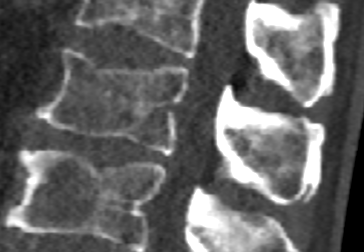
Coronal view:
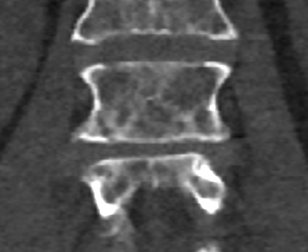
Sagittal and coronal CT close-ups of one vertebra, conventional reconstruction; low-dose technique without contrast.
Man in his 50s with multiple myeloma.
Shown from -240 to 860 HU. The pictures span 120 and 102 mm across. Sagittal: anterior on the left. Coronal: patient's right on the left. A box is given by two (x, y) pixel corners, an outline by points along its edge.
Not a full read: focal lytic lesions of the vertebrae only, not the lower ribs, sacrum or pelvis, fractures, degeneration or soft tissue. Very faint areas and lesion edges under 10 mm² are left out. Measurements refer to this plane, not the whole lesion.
Lumbar spine.
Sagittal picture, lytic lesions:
- Focal lytic lesion, 6 x 4 mm, at (307, 53)-(320, 68).
- Focal lytic lesion, 8 x 6 mm, seen as 2 separate areas, of which the first was measured, (111, 82)-(132, 100) and (72, 67)-(96, 80).
- Focal lytic lesion, 5 x 3 mm, at (119, 113)-(131, 122).
- Focal lytic lesion, 16 x 9 mm, seen as 2 separate areas, of which the first was measured, outline (167, 105) (171, 107) (164, 115) (163, 126) (167, 143) (162, 144) (157, 140) (153, 144) (143, 144) (140, 140) (142, 125) (150, 122) (148, 116) (154, 108) and outline (168, 74) (179, 78) (179, 88) (170, 100) (161, 101) (158, 100) (159, 98) (168, 88) (165, 83) (165, 77); attenuation near 100 HU.
- Focal lytic lesion, 23 x 19 mm, seen as 2 separate areas, of which the first was measured, outline (65, 160) (72, 160) (78, 166) (81, 173) (79, 177) (86, 184) (78, 192) (78, 198) (91, 200) (92, 211) (81, 222) (56, 222) (48, 217) (31, 217) (45, 208) (32, 205) (40, 203) (46, 197) (37, 193) (37, 190) (50, 181) (47, 177) (50, 170) and outline (149, 180) (153, 181) (153, 185) (146, 191) (133, 193) (138, 197) (137, 199) (127, 199) (121, 194) (123, 186) (141, 185); attenuation near 60 HU.
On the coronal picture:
- Focal lytic lesion, 11 x 6 mm, outline (100, 1) (107, 2) (119, 11) (122, 19) (119, 27) (111, 28) (104, 19) (99, 18) (100, 13) (95, 6); attenuation near 80 HU.
- Focal lytic lesion, partly visible, at (187, 0)-(212, 15).
- Focal lytic lesion, 5 x 4 mm, at (213, 18)-(224, 33).
- Focal lytic lesion, 22 x 16 mm, seen as 2 separate areas, of which the first was measured, outline (188, 67) (208, 67) (214, 71) (214, 87) (209, 97) (203, 101) (203, 107) (209, 113) (206, 117) (207, 131) (200, 131) (193, 110) (180, 111) (179, 106) (167, 104) (164, 100) (164, 95) (172, 87) (172, 81) and outline (110, 70) (128, 74) (128, 81) (122, 85) (122, 91) (114, 97) (117, 105) (125, 102) (131, 110) (122, 122) (117, 120) (116, 108) (110, 106) (106, 109) (100, 101) (97, 80) (104, 72); attenuation near 70 HU.
- Focal lytic lesion, 13 x 12 mm, outline (149, 100) (154, 100) (167, 110) (170, 122) (175, 125) (168, 126) (167, 131) (158, 137) (138, 131) (135, 127) (138, 119) (147, 115) (146, 103); attenuation near 110 HU.
- Focal lytic lesion, 6 x 3 mm, at (111, 180)-(127, 191).
- Focal lytic lesion, 5 x 3 mm, at (130, 162)-(145, 170).